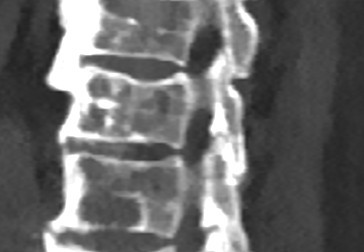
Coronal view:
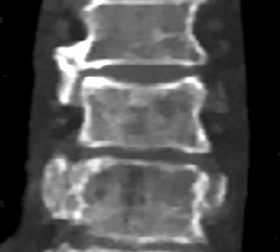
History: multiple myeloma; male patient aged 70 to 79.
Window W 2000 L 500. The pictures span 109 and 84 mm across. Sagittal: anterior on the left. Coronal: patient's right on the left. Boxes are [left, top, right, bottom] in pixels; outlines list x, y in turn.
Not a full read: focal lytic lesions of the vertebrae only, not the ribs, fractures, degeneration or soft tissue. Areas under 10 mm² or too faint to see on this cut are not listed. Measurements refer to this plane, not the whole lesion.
Sagittal and coronal CT close-ups of one vertebra, virtual monoenergetic reconstruction at 40 keV; unenhanced low-dose dual-energy scan.
Thoracic spine.
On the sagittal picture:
- Focal osteolytic lesion, 5 x 3 mm, at [89, 109, 102, 124].
- Focal osteolytic lesion, 8 x 3 mm, at [158, 91, 168, 116].
- Focal osteolytic lesion, 24 x 16 mm, at [82, 159, 139, 226].
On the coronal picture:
- Focal osteolytic lesion, 8 x 5 mm, at [156, 97, 175, 122].
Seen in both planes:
Sagittal [158, 91, 168, 116] matches coronal [156, 97, 175, 122]; AP 3 mm, transverse 6 mm, craniocaudal 8 mm.